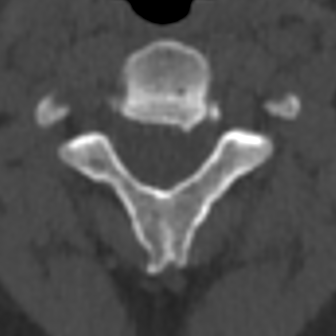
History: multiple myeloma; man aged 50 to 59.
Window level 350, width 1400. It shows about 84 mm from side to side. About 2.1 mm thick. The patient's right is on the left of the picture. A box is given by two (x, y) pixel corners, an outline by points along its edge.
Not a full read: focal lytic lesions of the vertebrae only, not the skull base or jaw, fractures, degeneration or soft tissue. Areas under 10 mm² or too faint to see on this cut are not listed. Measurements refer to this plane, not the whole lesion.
Axial CT of the spine, zoomed in, conventional image; low-dose technique without contrast.
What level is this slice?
Level: C2.
C2 lies at (36, 42)-(299, 271).
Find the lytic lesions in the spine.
No focal lytic lesion is marked on this image.